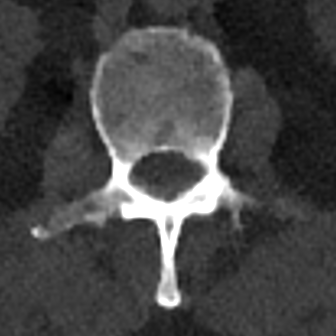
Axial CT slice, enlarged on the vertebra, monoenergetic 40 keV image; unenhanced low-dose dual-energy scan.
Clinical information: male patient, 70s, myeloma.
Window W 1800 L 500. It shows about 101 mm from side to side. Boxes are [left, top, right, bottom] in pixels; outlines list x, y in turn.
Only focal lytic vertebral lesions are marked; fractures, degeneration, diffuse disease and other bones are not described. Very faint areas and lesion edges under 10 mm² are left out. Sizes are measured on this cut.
Region: lumbar spine.
Vertebra: [31, 29, 248, 308].
Findings:
No lytic lesion is recorded on this cut.